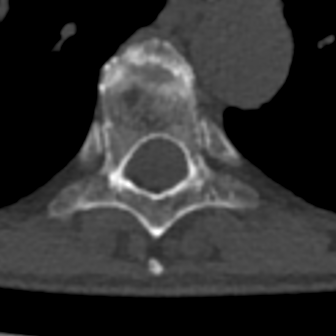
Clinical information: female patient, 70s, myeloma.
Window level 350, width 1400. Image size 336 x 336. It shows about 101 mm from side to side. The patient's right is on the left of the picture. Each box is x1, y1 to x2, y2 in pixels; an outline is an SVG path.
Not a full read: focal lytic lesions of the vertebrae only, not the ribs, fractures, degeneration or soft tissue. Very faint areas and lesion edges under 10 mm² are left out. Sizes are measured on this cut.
Spine CT, axial close-up, conventional reconstruction; low-dose, no contrast.
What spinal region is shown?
The slice lies in the thoracic spine.
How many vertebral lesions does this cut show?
Two osteolytic lesions.
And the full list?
Osteolytic lesion, 6 mm, at x1=124 y1=90 x2=139 y2=108.
Osteolytic lesion, 7 mm, at x1=144 y1=117 x2=167 y2=130.